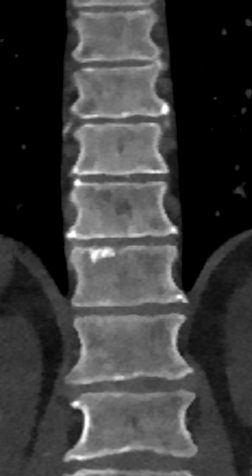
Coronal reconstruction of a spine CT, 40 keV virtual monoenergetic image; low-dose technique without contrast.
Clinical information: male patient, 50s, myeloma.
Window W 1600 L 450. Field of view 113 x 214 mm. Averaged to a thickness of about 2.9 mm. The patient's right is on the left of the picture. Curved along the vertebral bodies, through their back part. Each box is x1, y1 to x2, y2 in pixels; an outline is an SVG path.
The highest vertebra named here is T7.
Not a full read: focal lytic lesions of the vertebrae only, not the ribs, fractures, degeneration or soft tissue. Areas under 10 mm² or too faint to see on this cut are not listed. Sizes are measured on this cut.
Vertebrae in view: T7 to L3.
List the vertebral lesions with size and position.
7 x 5 mm lytic lesion, at x1=82 y1=99 x2=94 y2=112. 11 x 7 mm lytic lesion, at x1=87 y1=187 x2=111 y2=204.
Summary: two lytic lesions. The largest measures 11 x 7 mm.